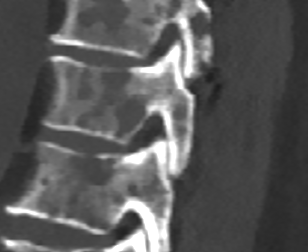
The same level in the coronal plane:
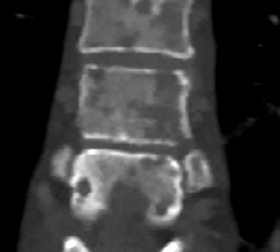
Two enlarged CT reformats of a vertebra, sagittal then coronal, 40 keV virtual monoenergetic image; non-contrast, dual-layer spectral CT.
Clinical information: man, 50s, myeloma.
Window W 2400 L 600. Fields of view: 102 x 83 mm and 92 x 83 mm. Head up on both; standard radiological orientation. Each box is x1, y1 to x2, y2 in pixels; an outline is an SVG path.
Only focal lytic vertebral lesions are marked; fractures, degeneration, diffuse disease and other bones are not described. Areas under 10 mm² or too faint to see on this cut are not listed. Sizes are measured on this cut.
Thoracic spine.
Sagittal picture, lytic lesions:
- Focal osteolytic lesion, partly visible, at x1=78 y1=0 x2=128 y2=33.
- Focal osteolytic lesion, 8 x 6 mm, at x1=190 y1=13 x2=210 y2=36.
- Focal osteolytic lesion, 24 x 19 mm, outline M113 69H125L130 74V79L123 88L128 97L147 99L142 108L144 115L132 130L120 137L116 136L119 121L115 114L116 107L112 104L104 109L102 115L88 117L87 126L78 124L79 117L88 114L93 106L101 101L104 91L102 73H108Z.
- Focal osteolytic lesion, 7 x 5 mm, at x1=78 y1=81 x2=93 y2=99.
- Focal osteolytic lesion, 16 x 12 mm, at x1=71 y1=155 x2=113 y2=190.
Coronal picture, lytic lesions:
Focal osteolytic lesion, partly visible, seen as 3 separate areas, x1=151 y1=0 x2=182 y2=30, x1=116 y1=33 x2=137 y2=46 and x1=135 y1=0 x2=149 y2=13.
Focal osteolytic lesion, 6 x 4 mm, at x1=91 y1=69 x2=103 y2=84.
Focal osteolytic lesion, 24 x 18 mm, outline M157 71H169L176 77L179 91L172 109L179 117L182 139L146 136V129L153 128L156 121L151 117H137L138 112L127 107L130 102H143L147 105L154 103L153 92L156 89Z.
Focal osteolytic lesion, 5 x 4 mm, at x1=76 y1=182 x2=87 y2=195.
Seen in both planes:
Sagittal x1=78 y1=69 x2=147 y2=137 matches coronal x1=127 y1=71 x2=182 y2=140; AP 23 mm, transverse 18 mm, craniocaudal 23 mm.